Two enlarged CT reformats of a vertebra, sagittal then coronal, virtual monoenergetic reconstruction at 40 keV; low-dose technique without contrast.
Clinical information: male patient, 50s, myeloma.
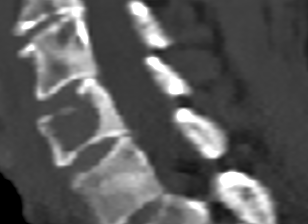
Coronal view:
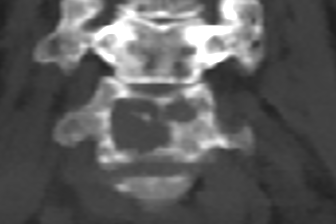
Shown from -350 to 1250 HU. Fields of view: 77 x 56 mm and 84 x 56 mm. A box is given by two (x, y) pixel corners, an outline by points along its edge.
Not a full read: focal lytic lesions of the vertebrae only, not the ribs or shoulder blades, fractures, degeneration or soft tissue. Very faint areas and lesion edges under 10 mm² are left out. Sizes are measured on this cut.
Cervical and thoracic spine.
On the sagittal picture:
[{"label": "focal osteolytic lesion", "size": "15 x 10 mm", "location": "(49, 96)-(99, 150)"}]
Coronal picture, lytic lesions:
[{"label": "focal osteolytic lesion", "size": "22 x 13 mm", "location": "(111, 99)-(196, 152)"}]
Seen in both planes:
Sagittal (49, 96)-(99, 150) matches coronal (111, 99)-(196, 152); AP 13 mm, transverse 21 mm, craniocaudal 14 mm.